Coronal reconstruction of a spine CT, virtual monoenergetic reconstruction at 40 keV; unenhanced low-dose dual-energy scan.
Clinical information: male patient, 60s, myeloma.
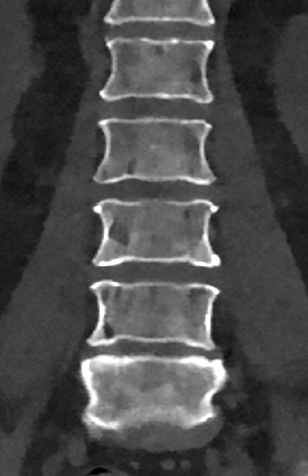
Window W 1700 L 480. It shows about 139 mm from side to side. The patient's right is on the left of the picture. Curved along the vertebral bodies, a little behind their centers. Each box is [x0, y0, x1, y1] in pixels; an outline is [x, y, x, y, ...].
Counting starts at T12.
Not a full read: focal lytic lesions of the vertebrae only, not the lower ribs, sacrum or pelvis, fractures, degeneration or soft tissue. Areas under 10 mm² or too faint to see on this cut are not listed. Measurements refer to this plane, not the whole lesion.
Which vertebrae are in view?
Levels shown: T12 to L5.
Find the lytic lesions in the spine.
9 by 6 mm lytic lesion, at [189, 67, 201, 85].
6 by 3 mm lytic lesion, at [128, 161, 134, 173].
10 by 8 mm lytic lesion, at [111, 227, 127, 244].
5 by 3 mm lytic lesion, at [184, 209, 190, 220].
6 by 2 mm lytic lesion, at [102, 288, 107, 301].
7 by 5 mm lytic lesion, at [104, 323, 114, 337].
8 by 5 mm lytic lesion, at [189, 289, 205, 302].